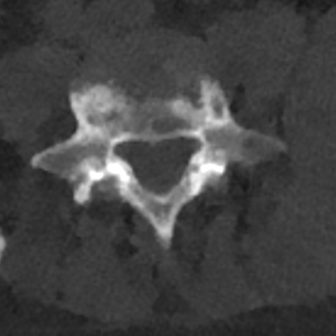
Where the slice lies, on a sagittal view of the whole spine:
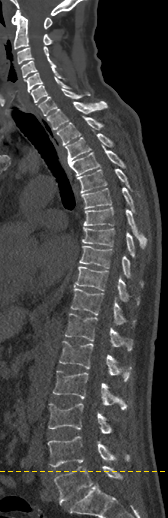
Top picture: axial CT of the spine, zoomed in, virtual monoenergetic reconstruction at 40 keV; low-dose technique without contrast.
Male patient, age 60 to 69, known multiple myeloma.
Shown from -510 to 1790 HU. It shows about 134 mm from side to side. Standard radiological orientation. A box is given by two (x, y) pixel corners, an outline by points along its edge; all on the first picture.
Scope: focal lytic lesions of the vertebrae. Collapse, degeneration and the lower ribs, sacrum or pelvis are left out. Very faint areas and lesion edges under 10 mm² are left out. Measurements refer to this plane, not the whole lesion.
The slice passes through L5.
Recorded lesions:
| Finding | Size | Location |
|---|---|---|
| focal osteolytic lesion | 13 x 7 mm | (152, 117)-(185, 133) |